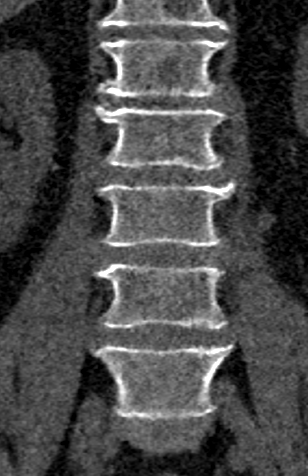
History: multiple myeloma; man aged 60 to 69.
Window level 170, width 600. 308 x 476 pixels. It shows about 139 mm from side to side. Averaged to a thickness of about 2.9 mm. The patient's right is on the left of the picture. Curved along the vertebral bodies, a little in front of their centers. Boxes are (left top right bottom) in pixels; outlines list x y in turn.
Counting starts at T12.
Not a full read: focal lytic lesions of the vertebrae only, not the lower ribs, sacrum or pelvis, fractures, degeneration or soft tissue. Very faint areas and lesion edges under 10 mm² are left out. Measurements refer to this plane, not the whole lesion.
Spine CT, coronal reformat, conventional image; low-dose technique without contrast.
Vertebrae in view: T12 to L5.
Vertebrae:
T12: (99 0 227 29); L1: (98 39 225 96); L2: (96 107 223 169); L3: (98 183 234 245); L4: (97 264 227 327); L5: (95 345 232 417)
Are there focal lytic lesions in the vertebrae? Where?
Osteolytic lesion, partly shown, at (163 0 199 19). 13 x 9 mm osteolytic lesion, at (158 58 177 84).
In all, two osteolytic lesions on this image.